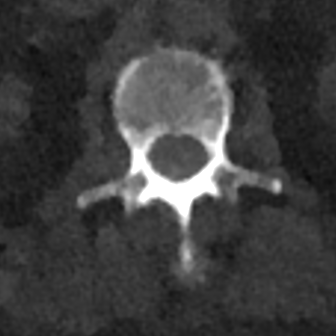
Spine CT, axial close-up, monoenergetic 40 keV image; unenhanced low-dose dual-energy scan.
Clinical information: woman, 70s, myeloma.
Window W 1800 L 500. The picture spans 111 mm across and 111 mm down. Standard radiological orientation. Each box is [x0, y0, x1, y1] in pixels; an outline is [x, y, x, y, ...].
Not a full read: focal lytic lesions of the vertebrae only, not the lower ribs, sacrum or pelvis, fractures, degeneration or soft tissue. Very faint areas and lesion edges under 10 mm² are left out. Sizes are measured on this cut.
The slice lies in the lumbar spine.
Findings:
No focal lytic lesion is marked on this image.